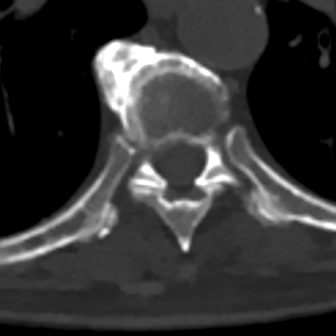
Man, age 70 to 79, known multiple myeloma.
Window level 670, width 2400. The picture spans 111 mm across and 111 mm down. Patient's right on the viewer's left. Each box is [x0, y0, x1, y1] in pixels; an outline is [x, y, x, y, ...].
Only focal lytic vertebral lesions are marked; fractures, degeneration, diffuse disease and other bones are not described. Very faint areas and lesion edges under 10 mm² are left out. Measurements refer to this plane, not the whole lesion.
Axial CT slice, enlarged on the vertebra, monoenergetic 40 keV image; low-dose, no contrast.
Thoracic spine.
Lesions:
No focal lytic lesion is marked on this image.